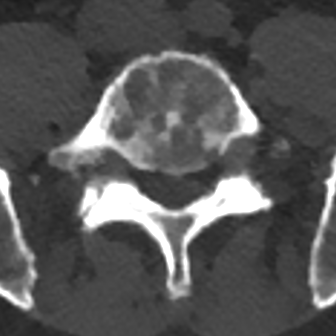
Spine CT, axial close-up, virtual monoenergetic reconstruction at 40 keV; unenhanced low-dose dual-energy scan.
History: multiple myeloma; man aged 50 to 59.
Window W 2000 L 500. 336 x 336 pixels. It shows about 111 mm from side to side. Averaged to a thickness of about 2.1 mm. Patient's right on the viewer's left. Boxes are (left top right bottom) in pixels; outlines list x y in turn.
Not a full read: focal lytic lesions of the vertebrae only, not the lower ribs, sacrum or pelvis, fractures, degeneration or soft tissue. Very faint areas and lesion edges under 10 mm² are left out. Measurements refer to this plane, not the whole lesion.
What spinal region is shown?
The slice lies in the lumbar spine.
Vertebra: (51 51 269 297).
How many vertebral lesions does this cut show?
Two osteolytic lesions.
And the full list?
- Osteolytic lesion, 1.6 x 0.8 cm, seen as 3 separate areas, of which the first was measured, (123 69 148 117), (158 63 183 82) and (112 115 131 137).
- Osteolytic lesion, 2.6 x 1.9 cm, seen as 2 separate areas, of which the first was measured, outline (188 95 194 95 203 105 203 113 195 121 195 127 200 130 200 144 205 152 214 149 217 150 217 154 209 162 197 157 184 166 160 166 152 158 155 148 172 145 171 132 184 124 181 116 187 109 184 99) and (152 115 166 131).